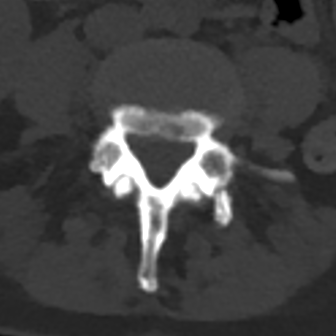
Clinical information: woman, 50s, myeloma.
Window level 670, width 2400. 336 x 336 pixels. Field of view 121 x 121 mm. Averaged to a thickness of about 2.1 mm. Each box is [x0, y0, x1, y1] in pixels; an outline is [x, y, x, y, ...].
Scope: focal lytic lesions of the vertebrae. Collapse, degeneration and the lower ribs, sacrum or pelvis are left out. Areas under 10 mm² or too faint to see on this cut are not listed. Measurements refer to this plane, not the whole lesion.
Axial CT of the spine, zoomed in, virtual monoenergetic reconstruction at 40 keV; unenhanced low-dose dual-energy scan.
Lumbar spine.
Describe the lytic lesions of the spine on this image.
No focal lytic lesion is marked on this image.